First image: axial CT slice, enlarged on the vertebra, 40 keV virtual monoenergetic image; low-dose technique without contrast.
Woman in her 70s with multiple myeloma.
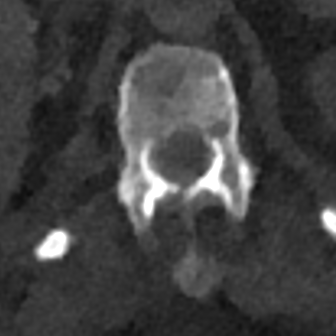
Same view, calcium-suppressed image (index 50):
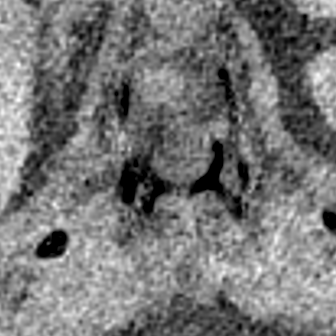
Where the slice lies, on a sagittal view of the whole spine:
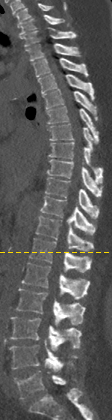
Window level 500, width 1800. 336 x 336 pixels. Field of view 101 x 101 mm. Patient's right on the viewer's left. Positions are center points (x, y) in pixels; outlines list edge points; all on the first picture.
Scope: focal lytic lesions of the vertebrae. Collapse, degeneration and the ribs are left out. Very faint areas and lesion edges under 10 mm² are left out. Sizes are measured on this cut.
The slice passes through T12.
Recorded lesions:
- 6 mm focal lytic lesion, at center (218, 129).